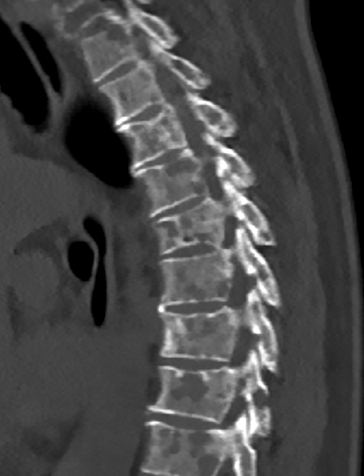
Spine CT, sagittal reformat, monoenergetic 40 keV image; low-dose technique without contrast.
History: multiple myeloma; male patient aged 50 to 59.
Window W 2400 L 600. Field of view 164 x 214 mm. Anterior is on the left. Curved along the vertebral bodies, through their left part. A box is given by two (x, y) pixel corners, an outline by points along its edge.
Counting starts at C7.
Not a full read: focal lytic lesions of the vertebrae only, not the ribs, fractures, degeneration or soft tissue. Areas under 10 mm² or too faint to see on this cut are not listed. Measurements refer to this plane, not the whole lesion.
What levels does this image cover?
The image shows C7 to T10.
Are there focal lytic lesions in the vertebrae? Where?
- Focal lytic lesion, partly visible, seen as 3 separate areas, outline (34, 0) (73, 0) (71, 4) (64, 7) (60, 7) (54, 3) (51, 8) (44, 12) (48, 16) (48, 19) (53, 22) (52, 27) (56, 30) (58, 36) (63, 37) (67, 41) (74, 41) (80, 46) (84, 56) (83, 58) (86, 61) (89, 70) (87, 74) (84, 73) (83, 62) (77, 57) (77, 54) (65, 41) (60, 41) (53, 35) (53, 32) (49, 29) (46, 22) (31, 6) (31, 3), outline (95, 0) (103, 0) (100, 1) (102, 5) (98, 7) (102, 11) (97, 11) (88, 15) (72, 32) (69, 32) (64, 28) (66, 24) (64, 20) (66, 17) (64, 14) (71, 13) (81, 4) (96, 2) (97, 1) and outline (98, 17) (107, 19) (110, 27) (121, 27) (129, 42) (126, 45) (121, 46) (116, 40) (108, 40) (107, 30) (102, 28) (99, 28) (97, 32) (92, 35) (86, 35) (84, 29) (91, 21).
- Focal lytic lesion, 14 by 9 mm, at (139, 129)-(165, 149).
- Focal lytic lesion, 15 by 6 mm, at (166, 161)-(197, 174).
- Focal lytic lesion, 8 by 5 mm, at (162, 222)-(177, 236).
- Focal lytic lesion, 12 by 3 mm, seen as 2 separate areas, of which the first was measured, (183, 233)-(208, 240) and (181, 217)-(191, 227).
- Focal lytic lesion, 10 by 7 mm, at (184, 282)-(205, 299).
- Focal lytic lesion, 7 by 5 mm, at (218, 282)-(228, 295).
- Focal lytic lesion, 17 by 13 mm, at (171, 374)-(207, 404).
- Focal lytic lesion, 9 by 6 mm, at (253, 389)-(268, 408).
- Focal lytic lesion, 11 by 5 mm, at (168, 431)-(180, 453).
- Focal lytic lesion, partly visible, at (190, 430)-(219, 475).